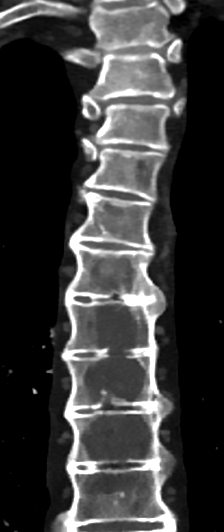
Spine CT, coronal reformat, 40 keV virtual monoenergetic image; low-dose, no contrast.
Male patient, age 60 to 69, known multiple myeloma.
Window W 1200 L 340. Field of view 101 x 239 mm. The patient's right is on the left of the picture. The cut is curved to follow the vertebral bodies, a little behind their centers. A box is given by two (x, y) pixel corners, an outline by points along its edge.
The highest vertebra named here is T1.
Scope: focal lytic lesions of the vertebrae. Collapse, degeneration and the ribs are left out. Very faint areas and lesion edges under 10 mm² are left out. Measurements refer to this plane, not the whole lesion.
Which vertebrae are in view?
The image shows T1 to T10.
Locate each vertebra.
T1: (90, 2)-(171, 49)
T2: (92, 54)-(174, 99)
T3: (94, 104)-(169, 149)
T4: (85, 149)-(164, 198)
T5: (72, 192)-(151, 248)
T6: (66, 245)-(164, 308)
T7: (63, 299)-(162, 357)
T8: (65, 303)-(168, 411)
T9: (66, 406)-(170, 467)
T10: (57, 465)-(173, 529)
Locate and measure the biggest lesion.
46 by 29 mm lytic lesion, outline (116, 303) (134, 311) (136, 318) (143, 317) (147, 324) (147, 340) (136, 341) (123, 355) (138, 361) (149, 382) (141, 387) (141, 395) (135, 400) (112, 395) (106, 404) (107, 392) (103, 387) (99, 401) (92, 402) (85, 371) (90, 363) (110, 356) (108, 347) (96, 346) (96, 328) (90, 327) (88, 332) (87, 323) (96, 317) (96, 307).
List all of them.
14 by 7 mm lytic lesion, at (134, 160)-(149, 188).
46 by 29 mm lytic lesion, outline (116, 303) (134, 311) (136, 318) (143, 317) (147, 324) (147, 340) (136, 341) (123, 355) (138, 361) (149, 382) (141, 387) (141, 395) (135, 400) (112, 395) (106, 404) (107, 392) (103, 387) (99, 401) (92, 402) (85, 371) (90, 363) (110, 356) (108, 347) (96, 346) (96, 328) (90, 327) (88, 332) (87, 323) (96, 317) (96, 307).
32 by 21 mm lytic lesion, outline (120, 414) (140, 414) (151, 433) (149, 452) (143, 458) (129, 457) (122, 461) (91, 458) (81, 442) (83, 431) (88, 433) (90, 424) (97, 417).
23 by 10 mm lytic lesion, in 2 parts (size of the first), (85, 473)-(134, 494) and (131, 502)-(138, 513).